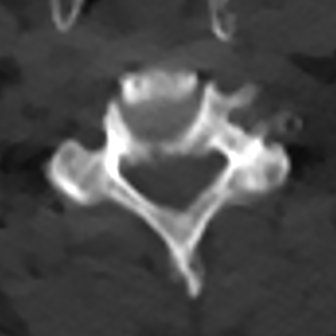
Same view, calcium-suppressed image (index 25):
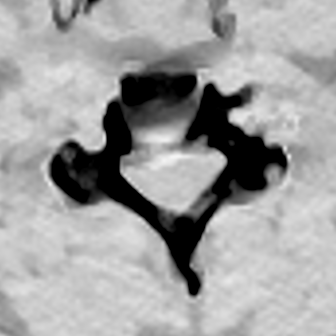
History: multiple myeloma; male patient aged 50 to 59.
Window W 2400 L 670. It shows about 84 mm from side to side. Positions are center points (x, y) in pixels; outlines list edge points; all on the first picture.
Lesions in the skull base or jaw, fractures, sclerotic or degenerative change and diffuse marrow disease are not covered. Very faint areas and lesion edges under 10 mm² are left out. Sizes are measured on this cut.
First image: axial CT slice, enlarged on the vertebra, virtual monoenergetic reconstruction at 40 keV; low-dose technique without contrast.
Cervical spine.
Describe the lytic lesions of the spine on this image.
No focal lytic lesion is marked on this image.